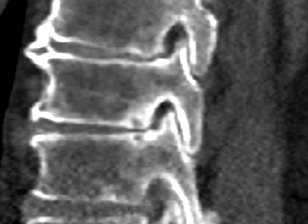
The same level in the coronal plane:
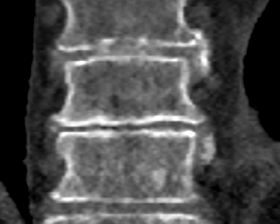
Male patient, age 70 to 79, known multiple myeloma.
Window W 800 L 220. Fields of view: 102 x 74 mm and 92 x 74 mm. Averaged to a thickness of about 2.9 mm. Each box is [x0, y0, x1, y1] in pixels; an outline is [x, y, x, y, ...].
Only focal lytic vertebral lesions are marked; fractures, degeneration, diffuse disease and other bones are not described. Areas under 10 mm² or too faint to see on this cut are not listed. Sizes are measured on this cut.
Two enlarged CT reformats of a vertebra, sagittal then coronal, standard (polyenergetic) image; unenhanced low-dose dual-energy scan.
Region: thoracic spine.
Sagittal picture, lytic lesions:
Osteolytic lesion, 13 mm, outline [71, 69, 80, 69, 85, 75, 96, 70, 100, 76, 100, 85, 93, 90, 68, 86, 61, 75, 64, 71]. 8 mm osteolytic lesion, outline [122, 78, 129, 79, 135, 92, 134, 96, 122, 97, 119, 93, 116, 81].
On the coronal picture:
6 mm osteolytic lesion, at [160, 19, 176, 36]. 8 mm osteolytic lesion, at [83, 75, 101, 95].
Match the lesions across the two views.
The lesion at [116, 78, 135, 97] (sagittal) is the one at [83, 75, 101, 95] (coronal): 6 mm front to back, 6 mm side to side, 7 mm tall.